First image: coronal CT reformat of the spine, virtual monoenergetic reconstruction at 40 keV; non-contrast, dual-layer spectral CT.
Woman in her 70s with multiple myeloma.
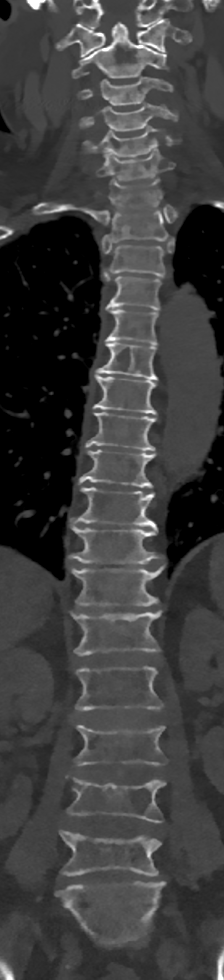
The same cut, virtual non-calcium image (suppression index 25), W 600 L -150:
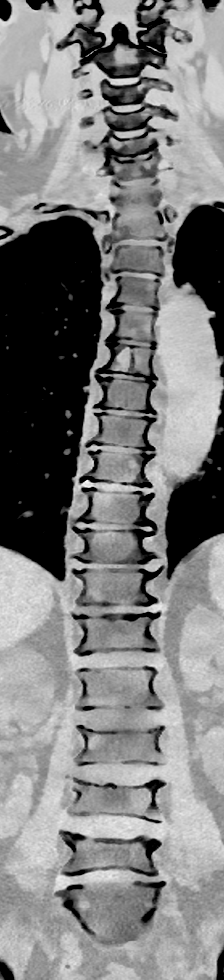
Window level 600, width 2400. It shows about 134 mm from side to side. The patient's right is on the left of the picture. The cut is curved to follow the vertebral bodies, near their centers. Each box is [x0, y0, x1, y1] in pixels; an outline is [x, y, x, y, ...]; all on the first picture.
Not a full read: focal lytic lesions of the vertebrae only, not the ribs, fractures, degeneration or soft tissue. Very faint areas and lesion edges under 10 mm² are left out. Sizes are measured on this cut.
Levels shown: C1 to L5.
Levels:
C1: [56, 19, 191, 56]; C2: [72, 24, 166, 78]; C3: [78, 77, 172, 105]; C4: [79, 103, 177, 130]; C5: [83, 126, 176, 156]; C6: [94, 148, 175, 180]; C7: [108, 179, 162, 208]; T1: [110, 210, 167, 242]; T2: [109, 245, 164, 276]; T3: [108, 276, 161, 309]; T4: [107, 310, 158, 343]; T5: [97, 343, 156, 379]; T6: [94, 376, 154, 413]; T7: [86, 412, 154, 449]; T8: [80, 450, 153, 486]; T9: [71, 488, 156, 532]; T10: [69, 527, 157, 563]; T11: [72, 567, 162, 605]; T12: [72, 611, 161, 655]; L1: [75, 667, 162, 709]; L2: [75, 725, 167, 764]; L3: [67, 779, 164, 821]; L4: [59, 831, 161, 875]; L5: [57, 882, 164, 943]
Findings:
[{"label": "focal osteolytic lesion", "size": "1.6 x 1.1 cm", "location": "[114, 46, 137, 63]"},
{"label": "focal osteolytic lesion", "size": "0.7 x 0.4 cm", "location": "[111, 139, 120, 147]"},
{"label": "focal osteolytic lesion", "size": "0.4 x 0.3 cm", "location": "[145, 163, 150, 168]"},
{"label": "focal osteolytic lesion", "size": "0.6 x 0.3 cm", "location": "[111, 184, 119, 192]"},
{"label": "focal osteolytic lesion", "size": "0.5 x 0.3 cm", "location": "[117, 256, 122, 263]"},
{"label": "focal osteolytic lesion", "size": "0.4 x 0.3 cm", "location": "[147, 285, 153, 290]"},
{"label": "focal osteolytic lesion", "size": "0.4 x 0.4 cm", "location": "[143, 325, 149, 331]"},
{"label": "focal osteolytic lesion", "size": "1.5 x 0.9 cm", "location": "[114, 348, 130, 371]"},
{"label": "focal osteolytic lesion", "size": "0.8 x 0.6 cm", "location": "[102, 418, 112, 427]"},
{"label": "focal osteolytic lesion", "size": "0.7 x 0.4 cm", "location": "[128, 459, 135, 467]"},
{"label": "focal osteolytic lesion", "size": "1.3 x 0.9 cm", "location": "[93, 496, 111, 510]"},
{"label": "focal osteolytic lesion", "size": "0.9 x 0.6 cm", "location": "[88, 736, 98, 748]"},
{"label": "focal osteolytic lesion", "size": "0.5 x 0.3 cm", "location": "[132, 748, 137, 754]"},
{"label": "focal osteolytic lesion", "size": "1.6 x 1.3 cm", "location": "[128, 789, 151, 813]"},
{"label": "focal osteolytic lesion", "size": "1.2 x 0.9 cm", "location": "[130, 844, 145, 861]"},
{"label": "focal osteolytic lesion", "size": "0.6 x 0.4 cm", "location": "[79, 901, 88, 907]"}]